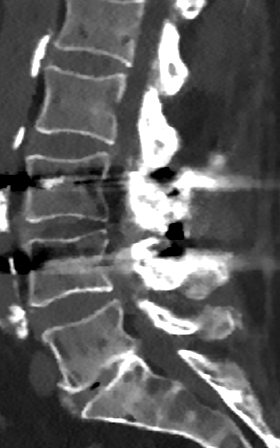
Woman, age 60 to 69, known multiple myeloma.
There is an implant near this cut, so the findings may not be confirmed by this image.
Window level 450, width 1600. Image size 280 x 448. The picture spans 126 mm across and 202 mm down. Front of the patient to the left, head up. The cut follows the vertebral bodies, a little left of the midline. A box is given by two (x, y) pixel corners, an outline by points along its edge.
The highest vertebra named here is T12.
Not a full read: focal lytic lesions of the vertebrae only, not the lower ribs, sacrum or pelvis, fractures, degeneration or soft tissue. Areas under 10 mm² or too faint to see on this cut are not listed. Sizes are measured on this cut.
Sagittal reconstruction of a spine CT, monoenergetic 40 keV image; non-contrast, dual-layer spectral CT.
Levels shown: T12 to L5.
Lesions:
- Focal osteolytic lesion, 0.8 x 0.4 cm, at (51, 90)-(60, 105).
- Focal osteolytic lesion, 1.1 x 0.4 cm, at (55, 338)-(68, 359).
- Focal osteolytic lesion, 0.5 x 0.3 cm, at (98, 339)-(106, 349).